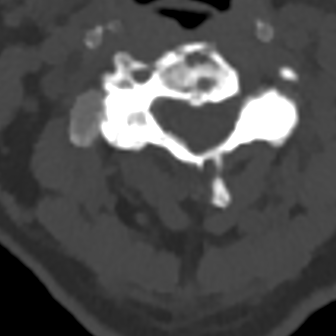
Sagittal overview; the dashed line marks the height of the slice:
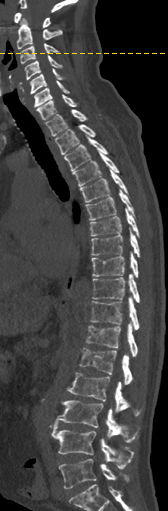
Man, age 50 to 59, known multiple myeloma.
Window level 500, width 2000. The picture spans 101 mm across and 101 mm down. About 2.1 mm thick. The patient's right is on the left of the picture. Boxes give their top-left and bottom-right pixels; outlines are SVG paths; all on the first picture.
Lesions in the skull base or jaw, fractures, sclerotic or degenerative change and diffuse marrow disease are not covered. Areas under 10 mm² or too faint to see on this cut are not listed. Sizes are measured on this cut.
First image: axial CT of the spine, zoomed in, virtual monoenergetic reconstruction at 40 keV; unenhanced low-dose dual-energy scan.
Level: C3.
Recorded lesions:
7 by 4 mm osteolytic lesion, at x1=185 y1=52 x2=209 y2=66. 6 by 4 mm osteolytic lesion, at x1=197 y1=77 x2=215 y2=89.
Summary: two osteolytic lesions. Largest: 7 by 4 mm.